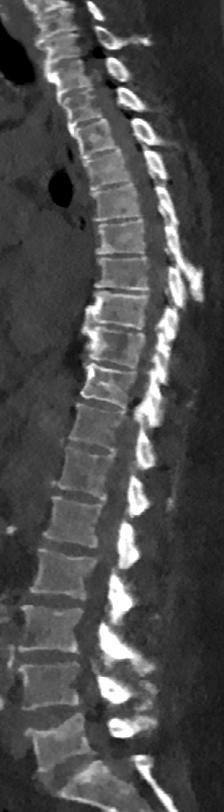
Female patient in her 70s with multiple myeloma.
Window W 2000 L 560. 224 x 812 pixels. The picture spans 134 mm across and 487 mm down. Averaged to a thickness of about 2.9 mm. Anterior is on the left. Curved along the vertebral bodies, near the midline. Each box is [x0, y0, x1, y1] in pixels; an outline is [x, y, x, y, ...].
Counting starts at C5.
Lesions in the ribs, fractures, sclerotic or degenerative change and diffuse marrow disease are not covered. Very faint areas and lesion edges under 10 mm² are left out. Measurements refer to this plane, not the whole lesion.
Spine CT, sagittal reformat, monoenergetic 40 keV image; non-contrast, dual-layer spectral CT.
The image shows C5 to L5.
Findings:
| Label | Size on this cut | Position |
|---|---|---|
| focal osteolytic lesion | 6 by 4 mm | [39, 1, 46, 10] |
| focal osteolytic lesion | 6 by 4 mm | [49, 23, 58, 30] |
| focal osteolytic lesion | 6 by 4 mm | [92, 100, 98, 109] |
| focal osteolytic lesion | 7 by 5 mm | [84, 140, 92, 150] |
| focal osteolytic lesion | 7 by 4 mm | [95, 128, 104, 135] |
| focal osteolytic lesion | 7 by 6 mm | [90, 175, 100, 185] |
| focal osteolytic lesion | 6 by 4 mm | [129, 277, 136, 285] |
| focal osteolytic lesion | 16 by 11 mm | [108, 333, 127, 356] |
| focal osteolytic lesion | 13 by 6 mm | [23, 632, 40, 646] |